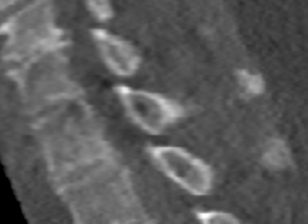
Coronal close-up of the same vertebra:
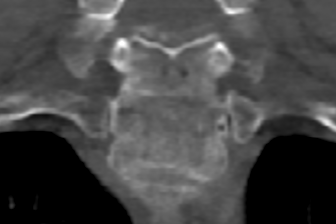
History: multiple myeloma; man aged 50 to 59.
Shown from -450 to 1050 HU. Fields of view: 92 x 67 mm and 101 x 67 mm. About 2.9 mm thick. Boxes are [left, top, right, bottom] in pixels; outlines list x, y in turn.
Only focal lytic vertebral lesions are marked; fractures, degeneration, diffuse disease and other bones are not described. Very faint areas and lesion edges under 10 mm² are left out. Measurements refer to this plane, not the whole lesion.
Sagittal and coronal CT close-ups of one vertebra, standard (polyenergetic) image; unenhanced low-dose dual-energy scan.
Cervical and thoracic spine.
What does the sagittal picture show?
Focal osteolytic lesion, 7 x 4 mm, at [67, 102, 82, 123].
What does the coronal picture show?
5 x 4 mm focal osteolytic lesion, at [117, 106, 133, 119].
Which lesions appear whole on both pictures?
The lesion at [67, 102, 82, 123] (sagittal) is the one at [117, 106, 133, 119] (coronal): 5 mm front to back, 5 mm side to side, 6 mm tall.